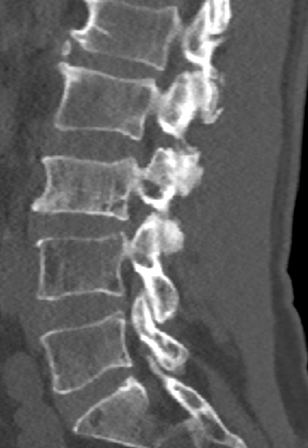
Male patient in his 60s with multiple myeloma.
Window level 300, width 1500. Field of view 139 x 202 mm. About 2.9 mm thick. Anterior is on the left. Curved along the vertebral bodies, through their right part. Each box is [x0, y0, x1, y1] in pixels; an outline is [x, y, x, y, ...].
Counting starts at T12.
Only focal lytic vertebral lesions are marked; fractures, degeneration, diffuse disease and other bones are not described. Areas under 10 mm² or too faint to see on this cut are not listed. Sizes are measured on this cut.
Spine CT, sagittal reformat, standard (polyenergetic) image; low-dose technique without contrast.
The image shows T12 to L5.
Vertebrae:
T12: [210, 0, 230, 33]; L1: [62, 0, 221, 121]; L2: [53, 61, 200, 175]; L3: [32, 148, 198, 251]; L4: [36, 213, 178, 323]; L5: [40, 295, 187, 393]
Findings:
0.5 x 0.2 cm focal lytic lesion, at [112, 201, 122, 208]. Focal lytic lesion, 0.8 x 0.5 cm, at [142, 180, 157, 194]. Focal lytic lesion, 1.5 x 0.6 cm, at [45, 253, 58, 286]. 0.5 x 0.3 cm focal lytic lesion, at [110, 279, 117, 289].
Summary: four focal lytic lesions. Largest: 1.5 x 0.6 cm.